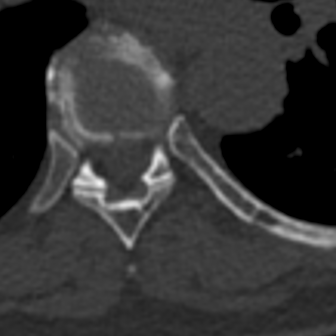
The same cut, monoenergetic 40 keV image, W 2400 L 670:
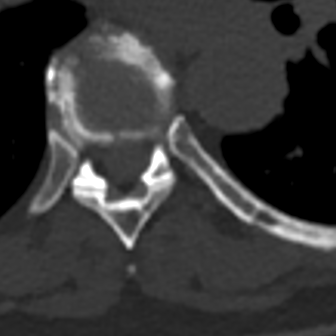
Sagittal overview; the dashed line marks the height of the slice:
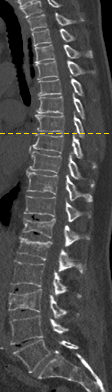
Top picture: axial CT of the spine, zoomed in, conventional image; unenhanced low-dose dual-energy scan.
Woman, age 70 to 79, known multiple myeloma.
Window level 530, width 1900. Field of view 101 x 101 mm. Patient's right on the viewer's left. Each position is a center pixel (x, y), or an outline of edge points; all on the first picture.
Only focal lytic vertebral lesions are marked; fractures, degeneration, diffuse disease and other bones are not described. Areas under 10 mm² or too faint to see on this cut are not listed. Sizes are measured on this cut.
The slice cuts parts of T7 and T8.
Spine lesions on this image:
No lytic lesion was outlined on this cut.